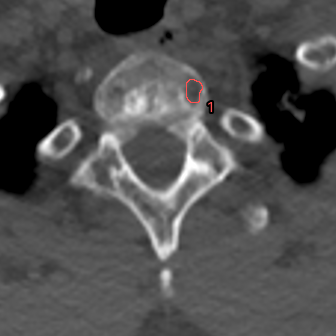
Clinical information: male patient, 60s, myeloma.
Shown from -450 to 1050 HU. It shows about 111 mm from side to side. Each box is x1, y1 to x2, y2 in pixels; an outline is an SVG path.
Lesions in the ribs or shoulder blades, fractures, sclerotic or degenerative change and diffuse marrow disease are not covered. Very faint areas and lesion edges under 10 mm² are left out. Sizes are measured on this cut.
Spine CT, axial close-up, conventional reconstruction; non-contrast, dual-layer spectral CT.
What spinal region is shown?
The slice lies in the thoracic spine.
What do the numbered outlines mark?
1. Focal lytic lesion, 0.7 x 0.5 cm, at x1=187 y1=80 x2=201 y2=101.